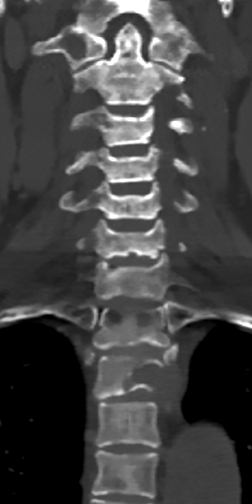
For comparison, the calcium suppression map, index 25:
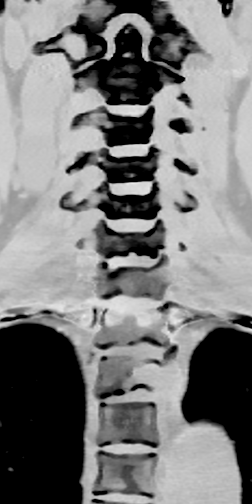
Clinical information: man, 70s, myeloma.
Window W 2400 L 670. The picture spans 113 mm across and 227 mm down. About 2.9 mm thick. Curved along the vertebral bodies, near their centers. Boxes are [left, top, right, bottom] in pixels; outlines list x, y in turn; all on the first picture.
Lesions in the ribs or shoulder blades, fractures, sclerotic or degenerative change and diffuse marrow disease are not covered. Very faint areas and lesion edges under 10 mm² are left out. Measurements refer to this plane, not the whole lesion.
Top picture: coronal reconstruction of a spine CT, monoenergetic 40 keV image; non-contrast, dual-layer spectral CT.
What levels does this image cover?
Vertebrae in view: C1 to T4.
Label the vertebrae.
C1: [31, 23, 197, 69]
C2: [72, 23, 191, 105]
C3: [72, 107, 191, 145]
C4: [66, 146, 197, 182]
C5: [59, 182, 197, 219]
C6: [77, 220, 185, 258]
C7: [92, 255, 179, 299]
T1: [94, 307, 169, 348]
T2: [94, 356, 162, 397]
T3: [96, 402, 160, 446]
T4: [92, 451, 156, 497]
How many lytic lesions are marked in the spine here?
Four lytic lesions.
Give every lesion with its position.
- Lytic lesion, 13 by 9 mm, at [59, 35, 84, 57].
- Lytic lesion, 7 by 6 mm, at [107, 310, 121, 323].
- Lytic lesion, 7 by 6 mm, at [137, 312, 150, 325].
- Lytic lesion, 18 by 11 mm, at [122, 364, 158, 389].